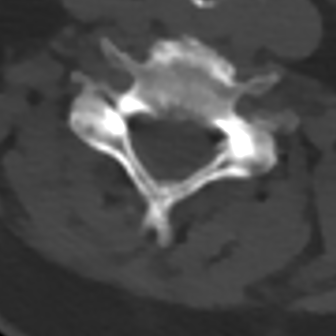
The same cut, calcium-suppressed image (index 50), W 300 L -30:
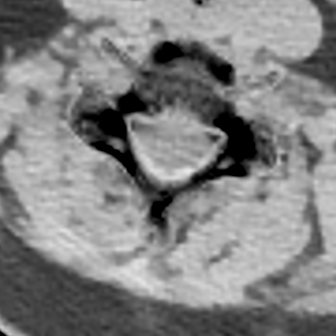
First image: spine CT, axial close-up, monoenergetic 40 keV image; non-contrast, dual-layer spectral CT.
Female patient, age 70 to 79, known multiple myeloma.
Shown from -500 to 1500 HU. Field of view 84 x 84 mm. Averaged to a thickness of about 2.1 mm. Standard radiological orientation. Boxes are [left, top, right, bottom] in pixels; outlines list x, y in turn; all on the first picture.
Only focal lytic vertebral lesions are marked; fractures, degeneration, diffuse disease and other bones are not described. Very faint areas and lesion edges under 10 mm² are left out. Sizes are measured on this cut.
Cervical spine.
Findings:
No focal lytic lesion is marked on this image.